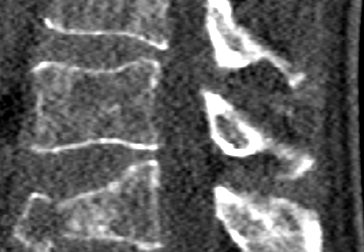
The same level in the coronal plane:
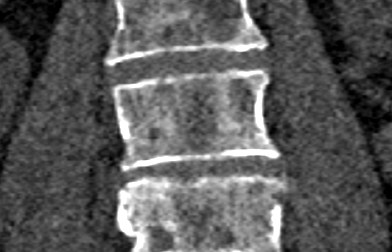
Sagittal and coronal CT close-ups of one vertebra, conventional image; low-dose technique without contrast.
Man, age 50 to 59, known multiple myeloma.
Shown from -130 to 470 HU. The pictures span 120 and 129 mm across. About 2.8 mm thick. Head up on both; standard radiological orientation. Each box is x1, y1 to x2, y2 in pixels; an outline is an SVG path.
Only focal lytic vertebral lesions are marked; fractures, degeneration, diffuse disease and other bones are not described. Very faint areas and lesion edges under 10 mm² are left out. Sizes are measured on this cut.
Region: lumbar spine.
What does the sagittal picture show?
- Focal lytic lesion, 1.7 x 0.8 cm, at x1=115 y1=85 x2=148 y2=134.
- Focal lytic lesion, 1.5 x 1.2 cm, at x1=23 y1=202 x2=67 y2=241.
- Focal lytic lesion, 1.8 x 1.4 cm, seen as 2 separate areas, of which the first was measured, outline M135 190L137 191L135 212L151 218L146 234L151 236L152 241L118 235L110 229L112 221L119 220L128 213L124 199Z and x1=138 y1=182 x2=151 y2=202.
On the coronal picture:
Focal lytic lesion, 1.2 x 0.7 cm, at x1=160 y1=24 x2=195 y2=45.
Focal lytic lesion, partly visible, at x1=206 y1=0 x2=241 y2=40.
Focal lytic lesion, 0.4 x 0.4 cm, at x1=148 y1=128 x2=159 y2=139.
Focal lytic lesion, 1.9 x 1.0 cm, at x1=185 y1=90 x2=215 y2=146.
Focal lytic lesion, 1.3 x 0.7 cm, at x1=230 y1=79 x2=254 y2=114.
Focal lytic lesion, partly visible, seen as 2 separate areas, outline M179 191L186 194L194 214L196 206L201 211L205 205L214 210V214L206 220V226L211 229L215 226H224L237 240L225 247L214 249L207 246L205 239L203 251L189 244L188 238L193 233V227L190 225L180 230L179 213L174 208V194Z and x1=148 y1=225 x2=173 y2=251.
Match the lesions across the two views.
The lesion at x1=115 y1=85 x2=148 y2=134 (sagittal) is the one at x1=185 y1=90 x2=215 y2=146 (coronal): 11 mm front to back, 10 mm side to side, 19 mm tall.